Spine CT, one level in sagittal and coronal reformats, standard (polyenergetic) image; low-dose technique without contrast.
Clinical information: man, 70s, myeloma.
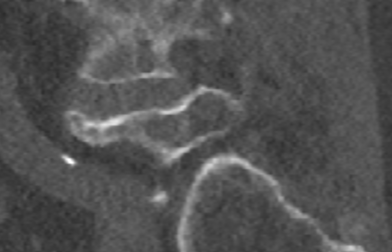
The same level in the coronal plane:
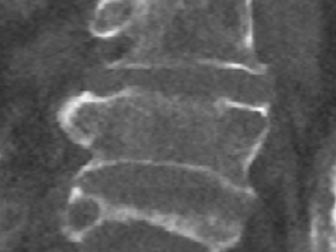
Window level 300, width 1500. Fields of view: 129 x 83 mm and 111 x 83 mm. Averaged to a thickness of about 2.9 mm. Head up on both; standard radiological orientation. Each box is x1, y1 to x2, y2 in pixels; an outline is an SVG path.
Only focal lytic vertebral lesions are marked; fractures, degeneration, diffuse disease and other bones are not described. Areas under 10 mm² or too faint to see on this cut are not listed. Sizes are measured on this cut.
Lumbar spine.
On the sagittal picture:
11 by 7 mm osteolytic lesion, at x1=136 y1=40 x2=156 y2=72; attenuation near 60 HU. 11 by 7 mm osteolytic lesion, at x1=145 y1=116 x2=177 y2=139; attenuation near 50 HU.
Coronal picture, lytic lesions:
Partly visible osteolytic lesion, outline M208 0H236V29L220 27L217 30L222 39L233 46V51L226 59L199 51L182 52L176 57L164 53L163 35L175 11L203 9Z; attenuation near 50 HU. Osteolytic lesion, 10 by 7 mm, at x1=101 y1=122 x2=121 y2=151; attenuation near 60 HU.